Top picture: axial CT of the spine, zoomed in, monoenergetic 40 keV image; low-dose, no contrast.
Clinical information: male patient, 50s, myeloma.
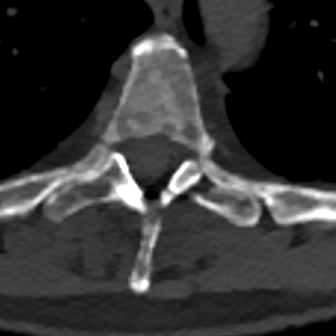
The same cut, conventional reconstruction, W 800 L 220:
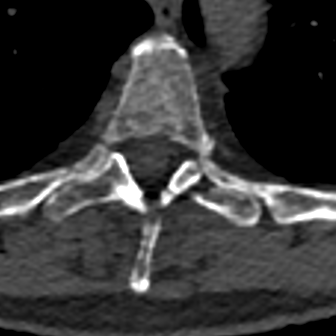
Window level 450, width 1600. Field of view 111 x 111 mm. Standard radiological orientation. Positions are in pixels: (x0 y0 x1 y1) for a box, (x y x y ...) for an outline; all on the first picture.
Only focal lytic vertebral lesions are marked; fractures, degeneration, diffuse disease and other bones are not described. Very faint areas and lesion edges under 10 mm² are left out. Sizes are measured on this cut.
The slice lies in the thoracic spine.
The slice cuts parts of T4 and T5.
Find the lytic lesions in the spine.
12 mm focal osteolytic lesion, outline (139 111 150 114 151 118 144 122 127 119 125 124 131 128 123 134 120 133 117 130 117 118 122 114 136 114). 6 mm focal osteolytic lesion, at (182 123 196 140). Focal osteolytic lesion, 10 mm, at (81 179 110 196).
Total: three focal osteolytic lesions. The largest measures 12 mm.